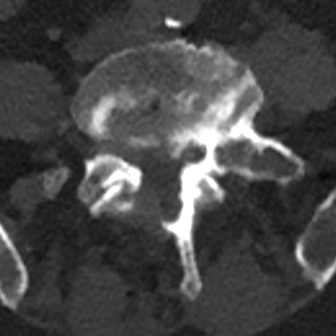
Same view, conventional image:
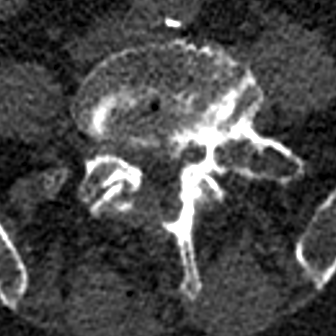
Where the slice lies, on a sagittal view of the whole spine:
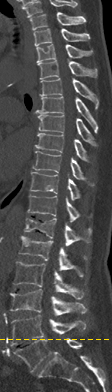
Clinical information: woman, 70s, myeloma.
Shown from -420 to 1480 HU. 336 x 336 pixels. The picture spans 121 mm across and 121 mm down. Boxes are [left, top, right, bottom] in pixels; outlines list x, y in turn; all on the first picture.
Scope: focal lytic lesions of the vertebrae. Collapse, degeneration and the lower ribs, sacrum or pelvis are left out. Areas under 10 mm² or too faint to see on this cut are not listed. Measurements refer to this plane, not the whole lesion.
First image: axial CT of the spine, zoomed in, 40 keV virtual monoenergetic image; non-contrast, dual-layer spectral CT.
The slice cuts parts of L4 and L5.
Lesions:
16 x 9 mm osteolytic lesion, at [253, 148, 296, 175].